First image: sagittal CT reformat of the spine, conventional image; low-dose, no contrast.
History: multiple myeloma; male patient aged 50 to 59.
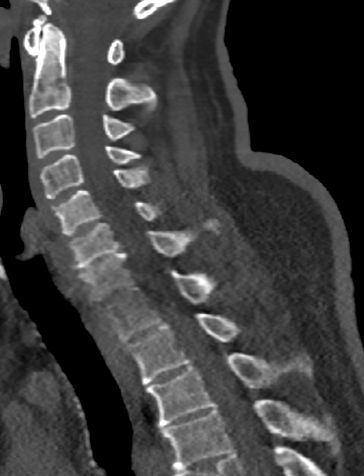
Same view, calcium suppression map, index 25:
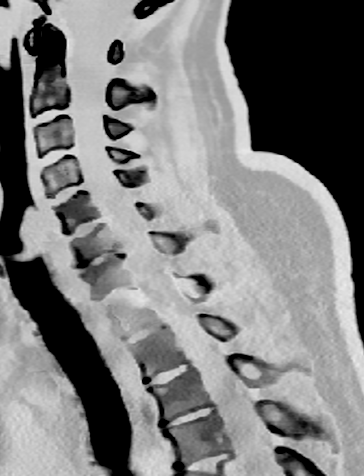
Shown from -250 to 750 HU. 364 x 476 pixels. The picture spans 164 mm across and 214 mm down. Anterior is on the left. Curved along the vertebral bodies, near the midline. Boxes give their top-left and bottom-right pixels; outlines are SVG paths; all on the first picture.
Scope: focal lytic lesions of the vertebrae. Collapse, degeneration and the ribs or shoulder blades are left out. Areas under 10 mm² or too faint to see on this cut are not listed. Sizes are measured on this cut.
Levels shown: C1 to T5.
Levels:
C1: x1=25 y1=16 x2=124 y2=63; C2: x1=30 y1=23 x2=157 y2=116; C3: x1=34 y1=114 x2=133 y2=156; C4: x1=40 y1=147 x2=140 y2=196; C5: x1=53 y1=170 x2=148 y2=235; C6: x1=69 y1=203 x2=156 y2=268; C7: x1=79 y1=223 x2=215 y2=299; T1: x1=108 y1=270 x2=212 y2=340; T2: x1=128 y1=314 x2=237 y2=383; T3: x1=147 y1=353 x2=311 y2=426; T4: x1=162 y1=399 x2=337 y2=470; T5: x1=175 y1=447 x2=324 y2=475
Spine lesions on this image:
6 mm lytic lesion, at x1=49 y1=174 x2=57 y2=186. 12 mm lytic lesion, seen as 2 separate areas, of which the first was measured, x1=112 y1=307 x2=128 y2=329 and x1=130 y1=290 x2=143 y2=307. Lytic lesion, partly visible, at x1=225 y1=462 x2=239 y2=475.
Total: three lytic lesions.